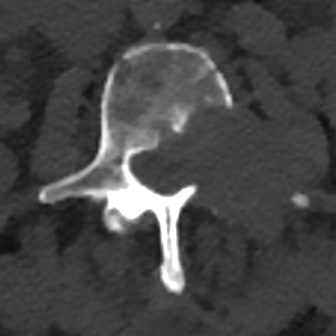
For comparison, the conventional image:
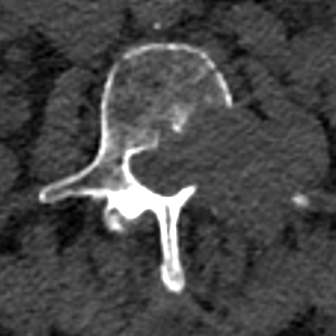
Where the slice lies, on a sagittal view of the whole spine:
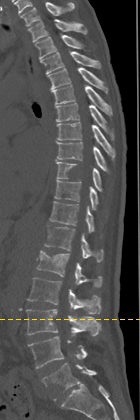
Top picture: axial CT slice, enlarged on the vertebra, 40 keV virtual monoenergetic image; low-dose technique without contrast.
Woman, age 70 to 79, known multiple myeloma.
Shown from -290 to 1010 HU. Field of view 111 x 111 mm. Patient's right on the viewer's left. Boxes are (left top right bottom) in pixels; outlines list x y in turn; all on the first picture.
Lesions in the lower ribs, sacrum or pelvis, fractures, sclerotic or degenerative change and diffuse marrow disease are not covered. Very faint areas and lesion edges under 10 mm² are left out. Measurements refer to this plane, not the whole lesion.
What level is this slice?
This is L3.
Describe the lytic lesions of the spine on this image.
- 9 mm lytic lesion, at (114 61 130 86).
- 7 mm lytic lesion, at (140 71 160 89).
- 10 mm lytic lesion, at (193 106 222 120).